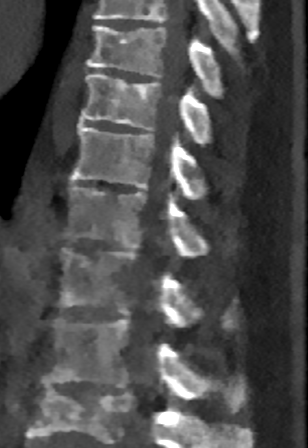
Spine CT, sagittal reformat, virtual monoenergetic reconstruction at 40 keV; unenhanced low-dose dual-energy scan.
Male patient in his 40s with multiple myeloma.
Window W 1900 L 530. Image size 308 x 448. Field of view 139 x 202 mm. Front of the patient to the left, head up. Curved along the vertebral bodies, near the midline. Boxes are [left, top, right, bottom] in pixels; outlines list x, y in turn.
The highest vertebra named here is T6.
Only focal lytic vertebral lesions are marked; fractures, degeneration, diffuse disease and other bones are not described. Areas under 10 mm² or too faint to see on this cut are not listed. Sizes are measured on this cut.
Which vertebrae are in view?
Vertebrae in view: T6 to L2.
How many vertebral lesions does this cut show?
Seven lytic lesions.
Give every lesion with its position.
Lytic lesion, 6 mm, at [101, 48, 111, 58].
Lytic lesion, 4 mm, at [107, 36, 115, 42].
Lytic lesion, 8 mm, at [90, 102, 106, 115].
Lytic lesion, 6 mm, at [98, 82, 111, 95].
Lytic lesion, 8 mm, at [75, 221, 91, 232].
Lytic lesion, 8 mm, at [99, 196, 117, 202].
Lytic lesion, 7 mm, at [55, 353, 67, 363].